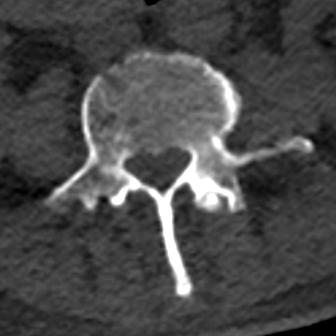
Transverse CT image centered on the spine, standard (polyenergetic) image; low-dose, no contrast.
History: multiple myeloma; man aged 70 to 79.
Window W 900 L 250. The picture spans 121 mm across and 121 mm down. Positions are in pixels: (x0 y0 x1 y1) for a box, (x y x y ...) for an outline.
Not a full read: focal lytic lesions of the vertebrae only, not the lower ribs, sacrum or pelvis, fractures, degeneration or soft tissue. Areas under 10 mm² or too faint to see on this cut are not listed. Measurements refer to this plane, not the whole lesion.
Region: lumbar spine.
Lesions:
- Focal lytic lesion, 12 x 7 mm, seen as 2 separate areas, of which the first was measured, outline (90 103 91 107 104 117 110 112 114 112 116 121 111 126 96 124 90 113) and (106 74 127 92).